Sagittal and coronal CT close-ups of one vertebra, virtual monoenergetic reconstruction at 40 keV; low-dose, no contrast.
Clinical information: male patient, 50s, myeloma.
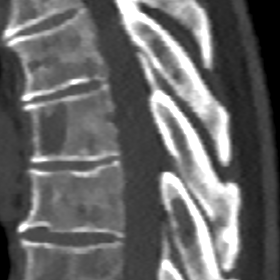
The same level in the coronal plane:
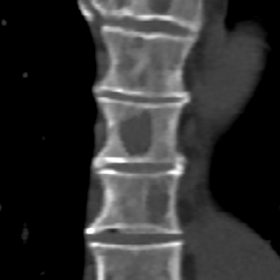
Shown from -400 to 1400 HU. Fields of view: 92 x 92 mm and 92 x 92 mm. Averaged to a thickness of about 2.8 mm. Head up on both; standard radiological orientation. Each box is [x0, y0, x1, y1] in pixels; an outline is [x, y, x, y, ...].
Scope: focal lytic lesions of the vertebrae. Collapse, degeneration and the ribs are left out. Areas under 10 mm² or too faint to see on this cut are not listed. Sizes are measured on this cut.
Thoracic spine.
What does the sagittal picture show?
Partly visible osteolytic lesion, at [18, 0, 35, 22]. 8 x 4 mm osteolytic lesion, at [28, 58, 50, 71]. 17 x 7 mm osteolytic lesion, at [42, 104, 63, 153]. 16 x 6 mm osteolytic lesion, at [173, 199, 195, 245].
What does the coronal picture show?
Partly visible osteolytic lesion, seen as 2 separate areas, [148, 0, 172, 14] and [112, 0, 128, 8]. 15 x 10 mm osteolytic lesion, at [120, 112, 150, 154]. Osteolytic lesion, 13 x 7 mm, at [148, 184, 168, 222].
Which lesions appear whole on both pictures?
The lesion at [42, 104, 63, 153] (sagittal) is the one at [120, 112, 150, 154] (coronal): 7 mm front to back, 10 mm side to side, 16 mm tall.